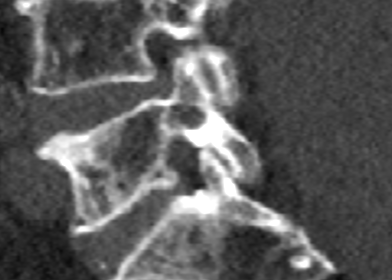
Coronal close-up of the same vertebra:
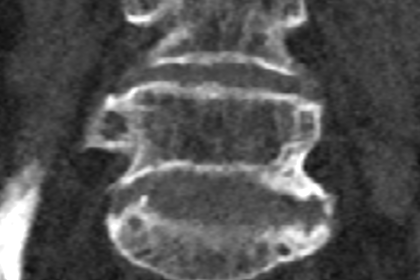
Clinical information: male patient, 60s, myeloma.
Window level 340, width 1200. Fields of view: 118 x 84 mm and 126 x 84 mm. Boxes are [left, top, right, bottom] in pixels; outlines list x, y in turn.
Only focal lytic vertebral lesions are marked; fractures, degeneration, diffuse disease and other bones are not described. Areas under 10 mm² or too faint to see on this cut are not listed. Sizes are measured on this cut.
Two enlarged CT reformats of a vertebra, sagittal then coronal, conventional reconstruction; unenhanced low-dose dual-energy scan.
Lumbar spine.
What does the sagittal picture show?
Focal osteolytic lesion, partly visible, outline [121, 0, 137, 0, 143, 7, 143, 17, 130, 31, 130, 43, 124, 47, 133, 64, 84, 79, 76, 74, 74, 61, 82, 49, 82, 35, 64, 27, 58, 44, 50, 44, 46, 16, 60, 14, 64, 4, 87, 2, 98, 8, 112, 6, 111, 16, 116, 17]. Focal osteolytic lesion, 18 mm, at [121, 112, 153, 171].
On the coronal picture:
13 mm focal osteolytic lesion, at [196, 9, 221, 50]. 19 mm focal osteolytic lesion, at [178, 99, 225, 160]. Focal osteolytic lesion, 17 mm, at [252, 104, 280, 159].
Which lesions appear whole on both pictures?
Sagittal [121, 112, 153, 171] matches coronal [252, 104, 280, 159]; AP 10 mm, transverse 8 mm, craniocaudal 18 mm.